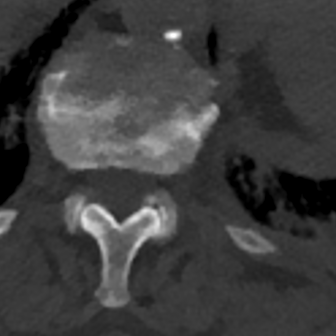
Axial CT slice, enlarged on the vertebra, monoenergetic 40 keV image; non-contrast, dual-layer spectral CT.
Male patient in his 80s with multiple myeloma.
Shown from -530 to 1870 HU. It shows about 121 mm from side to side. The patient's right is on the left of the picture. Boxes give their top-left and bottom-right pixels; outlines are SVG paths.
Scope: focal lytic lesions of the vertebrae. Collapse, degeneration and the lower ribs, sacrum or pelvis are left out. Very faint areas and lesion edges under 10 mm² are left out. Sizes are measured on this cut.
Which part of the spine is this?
The slice lies in the thoracic and lumbar spine.
Vertebra: x1=38 y1=74 x2=216 y2=306.
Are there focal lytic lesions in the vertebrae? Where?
No lytic lesion is recorded on this cut.